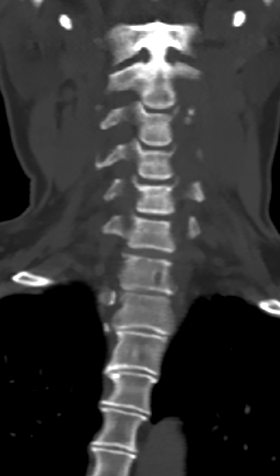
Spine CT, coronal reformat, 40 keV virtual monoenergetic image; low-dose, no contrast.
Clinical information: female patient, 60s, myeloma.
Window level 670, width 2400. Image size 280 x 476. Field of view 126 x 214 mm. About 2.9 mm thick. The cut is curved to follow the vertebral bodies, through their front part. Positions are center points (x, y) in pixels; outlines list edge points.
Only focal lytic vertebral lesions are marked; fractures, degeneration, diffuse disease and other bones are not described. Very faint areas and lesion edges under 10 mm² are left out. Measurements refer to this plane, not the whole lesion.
Vertebrae in view: C1 to T5.
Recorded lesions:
No lytic lesion was outlined on this cut.